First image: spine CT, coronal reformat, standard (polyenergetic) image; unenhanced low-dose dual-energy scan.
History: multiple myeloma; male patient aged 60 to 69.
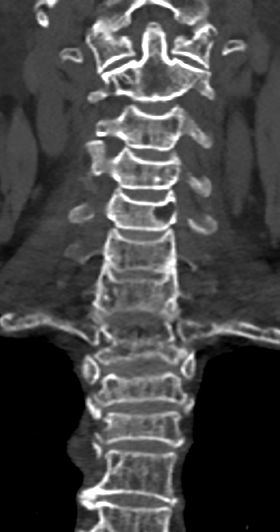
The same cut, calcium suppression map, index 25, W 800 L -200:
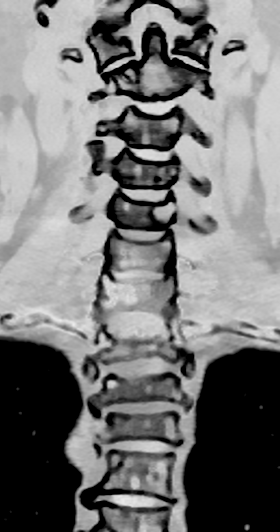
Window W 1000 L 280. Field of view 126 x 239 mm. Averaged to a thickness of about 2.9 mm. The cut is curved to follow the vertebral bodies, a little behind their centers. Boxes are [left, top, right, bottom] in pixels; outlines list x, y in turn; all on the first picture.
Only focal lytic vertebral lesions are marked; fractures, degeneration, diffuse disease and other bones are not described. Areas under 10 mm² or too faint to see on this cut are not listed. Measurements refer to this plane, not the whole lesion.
Levels shown: C1 to T5.
Vertebrae:
C1: [59, 22, 245, 72]; C2: [88, 23, 212, 101]; C3: [94, 104, 211, 150]; C4: [86, 141, 210, 193]; C5: [68, 188, 217, 232]; C6: [65, 228, 193, 272]; C7: [61, 264, 183, 314]; T1: [96, 315, 184, 365]; T2: [98, 372, 186, 405]; T3: [99, 412, 182, 446]; T4: [84, 449, 176, 503]; T5: [84, 500, 171, 531]
Recorded lesions:
- Osteolytic lesion, 7 mm, at [120, 80, 134, 88].
- Osteolytic lesion, 16 mm, at [144, 59, 165, 93].
- Osteolytic lesion, 4 mm, at [127, 115, 134, 123].
- Osteolytic lesion, 4 mm, at [142, 134, 149, 143].
- Osteolytic lesion, 7 mm, at [164, 119, 178, 130].
- Osteolytic lesion, 10 mm, at [153, 202, 174, 221].
- Osteolytic lesion, 8 mm, at [129, 260, 145, 264].
- Osteolytic lesion, 14 mm, seen as 2 separate areas, of which the first was measured, [103, 276, 120, 307] and [127, 289, 135, 303].
- Osteolytic lesion, 9 mm, at [127, 326, 146, 335].
- Osteolytic lesion, 5 mm, at [107, 381, 117, 387].
- Osteolytic lesion, 8 mm, at [159, 378, 171, 395].
- Osteolytic lesion, 9 mm, at [166, 419, 174, 438].
- Osteolytic lesion, 5 mm, at [111, 456, 118, 465].
- Osteolytic lesion, 4 mm, at [124, 458, 132, 465].
- Osteolytic lesion, 6 mm, at [131, 476, 139, 488].
- Osteolytic lesion, 14 mm, outline [160, 461, 162, 461, 165, 466, 165, 483, 162, 491, 158, 491, 157, 487, 146, 479, 147, 475, 153, 469, 151, 468, 154, 467, 155, 463].
- Osteolytic lesion, partly visible, at [140, 516, 160, 531].